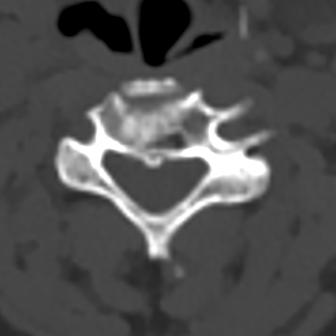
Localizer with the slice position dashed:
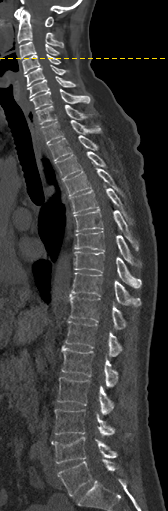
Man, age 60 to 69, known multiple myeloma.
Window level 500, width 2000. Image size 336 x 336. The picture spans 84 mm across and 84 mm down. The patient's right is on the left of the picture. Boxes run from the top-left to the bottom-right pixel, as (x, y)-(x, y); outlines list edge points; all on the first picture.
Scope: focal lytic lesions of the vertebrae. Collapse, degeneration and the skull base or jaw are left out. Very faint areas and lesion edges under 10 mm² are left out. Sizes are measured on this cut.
First image: axial CT of the spine, zoomed in, virtual monoenergetic reconstruction at 40 keV; low-dose, no contrast.
Levels in the slice: C3 and C4.
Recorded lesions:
Focal osteolytic lesion, 9 mm, in 2 parts (size of the first), (149, 134)-(182, 148) and (183, 112)-(207, 133).
In all, one focal osteolytic lesion on this image.